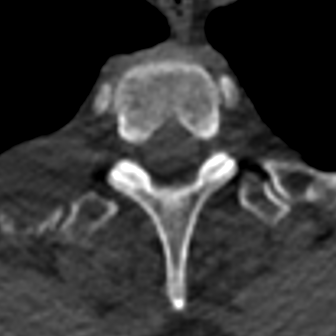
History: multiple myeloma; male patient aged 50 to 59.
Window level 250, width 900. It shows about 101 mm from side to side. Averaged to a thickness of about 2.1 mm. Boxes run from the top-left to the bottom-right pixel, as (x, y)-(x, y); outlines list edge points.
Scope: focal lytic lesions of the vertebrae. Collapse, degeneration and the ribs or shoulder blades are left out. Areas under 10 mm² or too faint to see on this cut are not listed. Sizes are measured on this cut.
Axial CT slice, enlarged on the vertebra, conventional image; non-contrast, dual-layer spectral CT.
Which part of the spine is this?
Thoracic spine.
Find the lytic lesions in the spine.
No lytic lesion is recorded on this cut.